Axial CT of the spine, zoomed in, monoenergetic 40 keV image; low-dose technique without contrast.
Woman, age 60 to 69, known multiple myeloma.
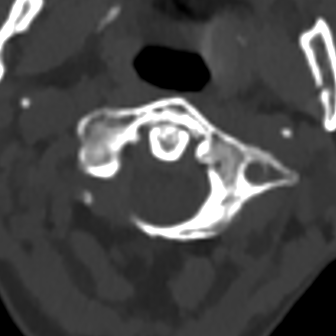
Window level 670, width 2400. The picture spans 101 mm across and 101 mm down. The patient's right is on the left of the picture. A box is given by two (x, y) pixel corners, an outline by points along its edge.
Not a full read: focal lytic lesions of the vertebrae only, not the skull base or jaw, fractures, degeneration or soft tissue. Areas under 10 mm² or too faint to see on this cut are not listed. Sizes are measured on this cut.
The slice cuts parts of C1 and C2.
C1 lies at (78, 95)-(298, 239).
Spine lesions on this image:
No lytic lesion is recorded on this cut.